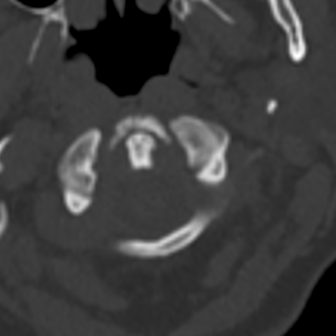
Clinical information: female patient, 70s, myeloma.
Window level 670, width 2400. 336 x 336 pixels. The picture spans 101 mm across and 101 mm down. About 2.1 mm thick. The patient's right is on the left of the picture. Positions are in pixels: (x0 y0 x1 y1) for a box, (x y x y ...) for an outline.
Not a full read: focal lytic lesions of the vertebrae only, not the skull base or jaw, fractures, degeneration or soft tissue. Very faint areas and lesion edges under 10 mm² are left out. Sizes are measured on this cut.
Axial CT of the spine, zoomed in, conventional image; low-dose, no contrast.
The slice cuts parts of C1 and C2.
Lesions:
No focal lytic lesion is marked on this image.